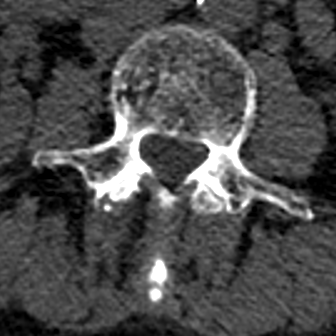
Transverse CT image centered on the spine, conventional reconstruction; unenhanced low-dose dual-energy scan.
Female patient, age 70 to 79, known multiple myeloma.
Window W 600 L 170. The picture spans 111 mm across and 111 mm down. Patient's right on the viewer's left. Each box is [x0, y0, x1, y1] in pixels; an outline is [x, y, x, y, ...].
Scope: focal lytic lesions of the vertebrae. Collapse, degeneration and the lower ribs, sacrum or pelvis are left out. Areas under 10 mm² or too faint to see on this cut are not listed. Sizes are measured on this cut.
The slice lies in the lumbar spine.
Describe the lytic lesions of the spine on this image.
[{"label": "osteolytic lesion", "size": "10 x 7 mm", "location": "seen as 2 separate areas, of which the first was measured, [117, 72, 138, 103] and [144, 72, 158, 95]", "density": "mean about -20 HU"},
{"label": "osteolytic lesion", "size": "11 x 9 mm", "location": "[167, 101, 196, 130]", "density": "mean about 20 HU"}]